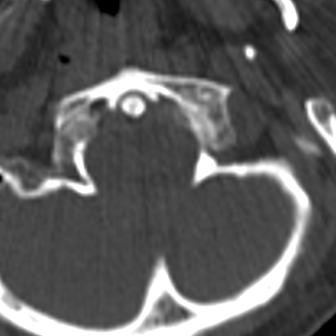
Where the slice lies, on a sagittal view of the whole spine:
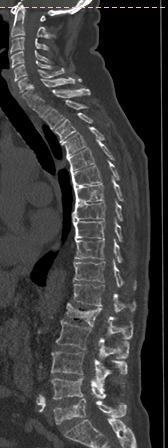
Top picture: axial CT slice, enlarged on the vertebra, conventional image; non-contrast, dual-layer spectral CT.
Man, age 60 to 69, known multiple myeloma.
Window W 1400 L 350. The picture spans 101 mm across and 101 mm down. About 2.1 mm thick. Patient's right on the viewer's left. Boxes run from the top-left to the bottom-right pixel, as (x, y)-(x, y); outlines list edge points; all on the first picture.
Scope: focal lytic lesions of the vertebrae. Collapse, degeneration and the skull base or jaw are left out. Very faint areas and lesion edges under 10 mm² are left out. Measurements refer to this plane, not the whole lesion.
Levels in the slice: C1 and C2.
The vertebra's cross-section is at (54, 69)-(232, 146).
Spine lesions on this image:
No lytic lesion was outlined on this cut.